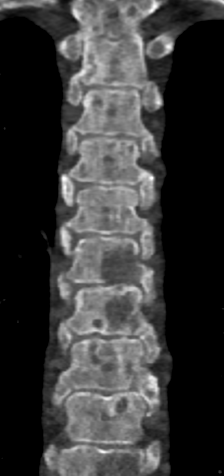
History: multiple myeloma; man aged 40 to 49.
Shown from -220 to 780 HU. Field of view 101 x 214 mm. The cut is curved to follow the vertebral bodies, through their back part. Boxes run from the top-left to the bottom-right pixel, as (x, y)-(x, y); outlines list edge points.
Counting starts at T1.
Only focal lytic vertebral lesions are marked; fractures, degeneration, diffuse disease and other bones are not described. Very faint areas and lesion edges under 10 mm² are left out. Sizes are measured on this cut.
Coronal CT reformat of the spine, conventional reconstruction; non-contrast, dual-layer spectral CT.
The image shows T1 to T10.
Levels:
T1: (71, 0)-(160, 38)
T2: (77, 36)-(146, 86)
T3: (75, 90)-(143, 135)
T4: (71, 138)-(141, 183)
T5: (69, 187)-(139, 232)
T6: (66, 238)-(139, 282)
T7: (69, 285)-(146, 334)
T8: (66, 338)-(143, 389)
T9: (64, 392)-(141, 442)
T10: (60, 447)-(144, 475)
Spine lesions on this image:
| Label | Size on this cut | Position |
|---|---|---|
| focal osteolytic lesion | 5 by 4 mm | (121, 208)-(130, 217) |
| focal osteolytic lesion | 20 by 15 mm | (101, 244)-(135, 280) |
| focal osteolytic lesion | 12 by 11 mm | (105, 298)-(130, 325) |
| focal osteolytic lesion | 9 by 5 mm | (89, 344)-(100, 363) |
| focal osteolytic lesion | 5 by 4 mm | (125, 363)-(133, 373) |
| focal osteolytic lesion | 8 by 4 mm | (116, 397)-(126, 412) |
| focal osteolytic lesion | partly shown | (97, 454)-(144, 475) |